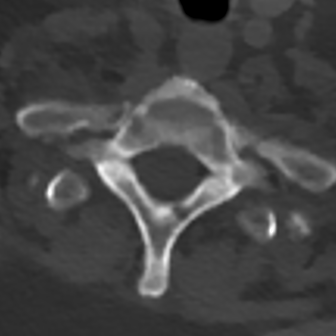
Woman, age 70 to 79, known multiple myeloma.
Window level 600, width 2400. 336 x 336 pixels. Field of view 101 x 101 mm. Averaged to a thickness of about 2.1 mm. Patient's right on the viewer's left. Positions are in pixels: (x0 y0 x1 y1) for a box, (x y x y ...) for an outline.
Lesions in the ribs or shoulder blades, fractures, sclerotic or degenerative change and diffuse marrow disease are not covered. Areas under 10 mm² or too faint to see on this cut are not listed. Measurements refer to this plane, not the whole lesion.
Spine CT, axial close-up, 40 keV virtual monoenergetic image; unenhanced low-dose dual-energy scan.
The slice lies in the cervical and thoracic spine.
Spine lesions on this image:
No lytic lesion was outlined on this cut.